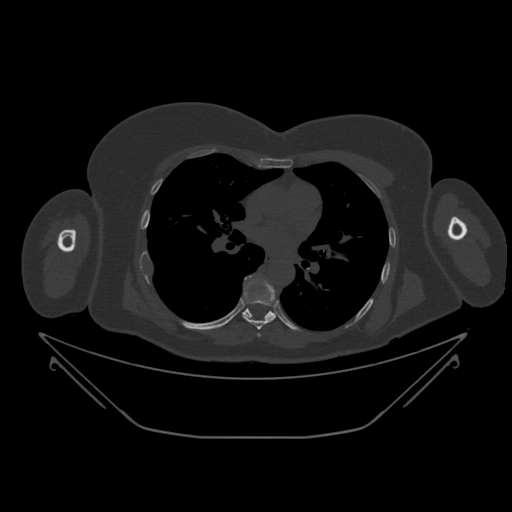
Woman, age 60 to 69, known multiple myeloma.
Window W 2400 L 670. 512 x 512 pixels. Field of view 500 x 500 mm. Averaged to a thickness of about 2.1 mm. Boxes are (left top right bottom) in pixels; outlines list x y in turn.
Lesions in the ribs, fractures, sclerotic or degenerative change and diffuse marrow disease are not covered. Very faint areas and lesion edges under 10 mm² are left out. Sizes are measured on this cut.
Transverse CT image of the body, conventional image; unenhanced low-dose dual-energy scan.
Thoracic spine.
Levels in the slice: T7 and T8.
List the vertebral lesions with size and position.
No focal lytic lesion is marked on this image.